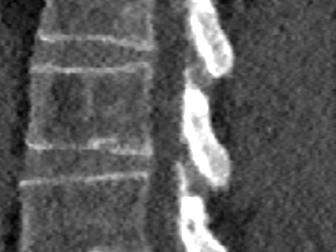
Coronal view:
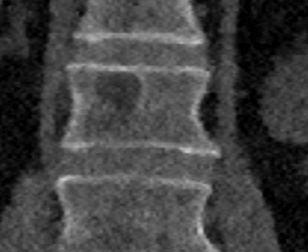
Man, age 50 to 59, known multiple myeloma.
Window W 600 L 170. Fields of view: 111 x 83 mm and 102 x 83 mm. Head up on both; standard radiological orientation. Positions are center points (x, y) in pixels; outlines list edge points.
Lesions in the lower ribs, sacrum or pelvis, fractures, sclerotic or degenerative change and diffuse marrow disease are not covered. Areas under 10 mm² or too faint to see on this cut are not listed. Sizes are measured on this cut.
Two enlarged CT reformats of a vertebra, sagittal then coronal, monoenergetic 80 keV image; non-contrast, dual-layer spectral CT.
Thoracic and lumbar spine.
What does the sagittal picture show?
[{"label": "focal osteolytic lesion", "size": "17 by 12 mm", "location": "center (66, 97)"}]
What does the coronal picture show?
[{"label": "focal osteolytic lesion", "size": "18 by 14 mm", "location": "center (118, 95)"}]
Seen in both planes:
The lesion at center (66, 97) (sagittal) is the one at center (118, 95) (coronal): 12 mm front to back, 14 mm side to side, 16 mm tall.